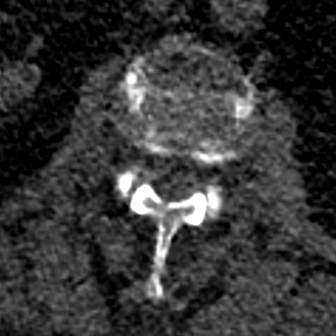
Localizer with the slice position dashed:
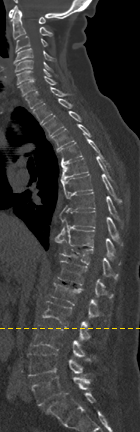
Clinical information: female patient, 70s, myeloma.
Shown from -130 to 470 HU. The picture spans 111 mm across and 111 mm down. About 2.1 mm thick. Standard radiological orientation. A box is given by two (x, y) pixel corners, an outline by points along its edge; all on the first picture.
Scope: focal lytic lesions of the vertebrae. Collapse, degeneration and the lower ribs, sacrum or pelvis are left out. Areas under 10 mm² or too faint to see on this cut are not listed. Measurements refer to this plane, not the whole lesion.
First image: spine CT, axial close-up, conventional reconstruction; low-dose, no contrast.
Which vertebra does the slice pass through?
The slice cuts parts of L2 and L3.
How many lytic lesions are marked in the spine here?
No lytic lesion was outlined on this cut.